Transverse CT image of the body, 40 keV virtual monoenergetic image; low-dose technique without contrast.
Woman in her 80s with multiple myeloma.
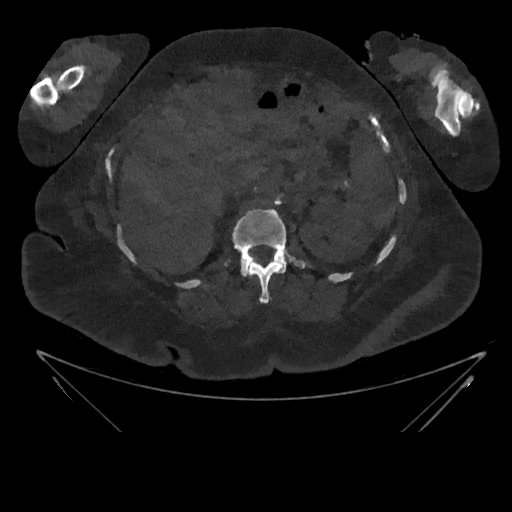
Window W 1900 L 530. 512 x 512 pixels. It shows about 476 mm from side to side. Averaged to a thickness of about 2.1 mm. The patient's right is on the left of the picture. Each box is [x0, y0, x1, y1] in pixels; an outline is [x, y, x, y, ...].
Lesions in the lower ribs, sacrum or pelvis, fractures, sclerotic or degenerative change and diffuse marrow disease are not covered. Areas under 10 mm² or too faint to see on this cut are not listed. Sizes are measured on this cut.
Region: lumbar spine.
Findings:
No focal lytic lesion is marked on this image.